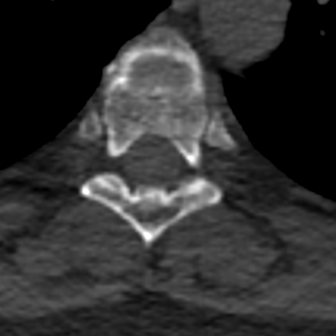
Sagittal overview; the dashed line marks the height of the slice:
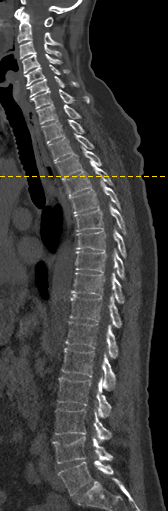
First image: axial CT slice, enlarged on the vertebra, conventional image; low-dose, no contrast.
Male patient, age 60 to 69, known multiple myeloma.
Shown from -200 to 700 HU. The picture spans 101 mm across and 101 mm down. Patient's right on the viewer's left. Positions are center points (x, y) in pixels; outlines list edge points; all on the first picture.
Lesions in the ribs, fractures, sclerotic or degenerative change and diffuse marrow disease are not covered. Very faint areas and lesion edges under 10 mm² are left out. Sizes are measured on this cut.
Levels in the slice: T4 and T5.
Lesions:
No lytic lesion was outlined on this cut.